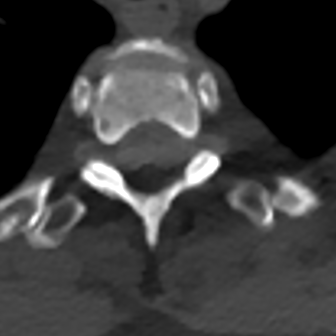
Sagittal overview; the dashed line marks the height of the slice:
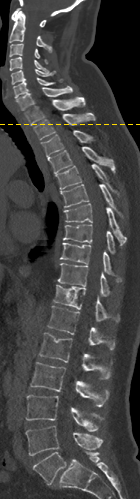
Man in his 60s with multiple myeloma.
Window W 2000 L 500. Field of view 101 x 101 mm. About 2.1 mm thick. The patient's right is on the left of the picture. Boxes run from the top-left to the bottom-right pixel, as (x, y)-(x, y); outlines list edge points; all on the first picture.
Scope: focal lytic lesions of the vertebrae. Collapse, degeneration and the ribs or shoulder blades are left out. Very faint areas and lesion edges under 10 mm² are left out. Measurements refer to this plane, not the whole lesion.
First image: spine CT, axial close-up, monoenergetic 40 keV image; low-dose, no contrast.
The slice cuts parts of T1, T2 and T3.
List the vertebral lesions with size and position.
No focal lytic lesion is marked on this image.